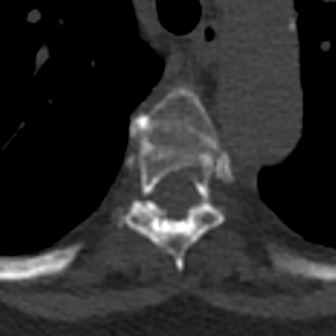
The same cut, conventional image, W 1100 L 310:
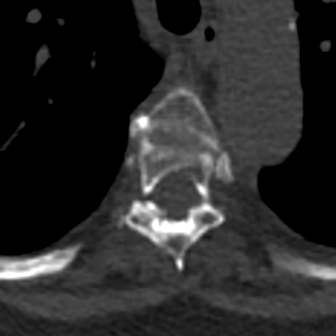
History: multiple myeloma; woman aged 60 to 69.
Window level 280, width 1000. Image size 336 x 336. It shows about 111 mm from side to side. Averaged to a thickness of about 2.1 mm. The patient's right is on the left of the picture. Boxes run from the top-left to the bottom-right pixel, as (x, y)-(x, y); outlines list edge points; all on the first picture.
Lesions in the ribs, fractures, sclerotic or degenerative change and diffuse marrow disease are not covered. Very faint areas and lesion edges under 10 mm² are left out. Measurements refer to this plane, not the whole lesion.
Top picture: spine CT, axial close-up, monoenergetic 80 keV image; low-dose technique without contrast.
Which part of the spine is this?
Thoracic spine.
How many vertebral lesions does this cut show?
Two focal osteolytic lesions.
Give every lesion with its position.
- 16 x 9 mm focal osteolytic lesion, outline (180, 96) (201, 115) (200, 127) (197, 127) (191, 116) (177, 110) (168, 113) (165, 118) (156, 118) (157, 111).
- 9 x 4 mm focal osteolytic lesion, at (179, 166)-(204, 179).